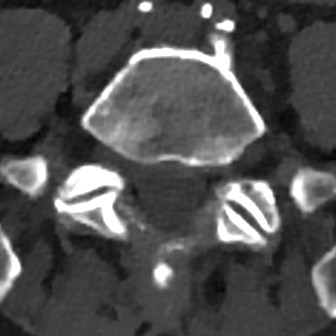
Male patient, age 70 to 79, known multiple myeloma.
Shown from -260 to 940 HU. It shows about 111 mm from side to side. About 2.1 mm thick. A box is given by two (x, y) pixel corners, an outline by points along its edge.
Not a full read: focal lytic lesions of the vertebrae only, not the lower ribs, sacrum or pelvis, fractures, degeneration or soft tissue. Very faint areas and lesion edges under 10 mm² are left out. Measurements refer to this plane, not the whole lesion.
Axial CT slice, enlarged on the vertebra, 40 keV virtual monoenergetic image; low-dose, no contrast.
Lumbar spine.
Vertebra: (58, 38)-(265, 282).
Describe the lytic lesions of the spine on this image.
No lytic lesion was outlined on this cut.